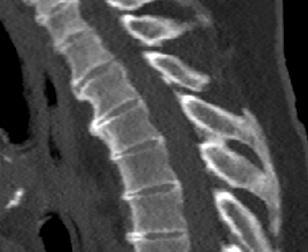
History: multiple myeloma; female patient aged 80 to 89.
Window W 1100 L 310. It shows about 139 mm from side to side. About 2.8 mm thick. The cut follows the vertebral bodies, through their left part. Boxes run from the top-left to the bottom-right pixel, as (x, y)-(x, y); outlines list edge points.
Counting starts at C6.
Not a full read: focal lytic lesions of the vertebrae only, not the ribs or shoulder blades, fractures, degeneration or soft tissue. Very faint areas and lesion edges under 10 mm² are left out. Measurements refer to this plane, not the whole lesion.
Spine CT, sagittal reformat, virtual monoenergetic reconstruction at 80 keV; unenhanced low-dose dual-energy scan.
Levels shown: C6 to T6.
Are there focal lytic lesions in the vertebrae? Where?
No lytic lesion was outlined on this cut.